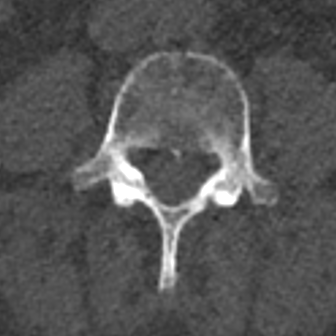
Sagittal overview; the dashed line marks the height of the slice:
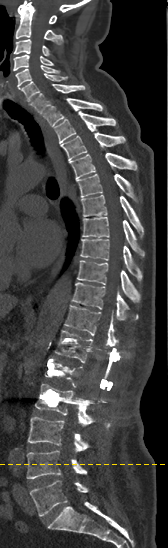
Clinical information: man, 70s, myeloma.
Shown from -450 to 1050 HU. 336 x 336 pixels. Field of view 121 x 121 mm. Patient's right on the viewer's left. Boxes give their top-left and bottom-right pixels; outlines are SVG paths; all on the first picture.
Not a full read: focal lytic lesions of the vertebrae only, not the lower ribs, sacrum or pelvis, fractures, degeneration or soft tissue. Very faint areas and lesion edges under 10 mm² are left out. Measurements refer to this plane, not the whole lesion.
Top picture: axial CT slice, enlarged on the vertebra, conventional image; low-dose technique without contrast.
This is L4.
Vertebra: x1=72 y1=52 x2=276 y2=290.
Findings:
[{"label": "focal osteolytic lesion", "size": "10 x 5 mm", "location": "x1=121 y1=94 x2=135 y2=121"}]